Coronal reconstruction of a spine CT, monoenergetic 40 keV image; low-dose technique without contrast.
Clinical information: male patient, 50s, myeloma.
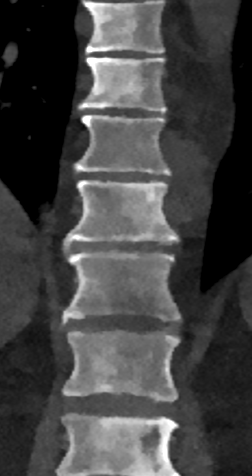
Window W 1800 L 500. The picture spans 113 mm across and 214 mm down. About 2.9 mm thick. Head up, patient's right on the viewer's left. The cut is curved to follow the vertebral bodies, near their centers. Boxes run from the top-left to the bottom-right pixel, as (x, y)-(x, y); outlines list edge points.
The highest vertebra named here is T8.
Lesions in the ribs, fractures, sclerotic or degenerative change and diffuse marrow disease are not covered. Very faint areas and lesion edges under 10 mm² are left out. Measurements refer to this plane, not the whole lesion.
Levels shown: T8 to L2.
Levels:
T8: (85, 0)-(164, 51); T9: (79, 57)-(166, 111); T10: (74, 115)-(169, 173); T11: (64, 182)-(178, 245); T12: (62, 253)-(180, 321); L1: (64, 331)-(179, 400); L2: (56, 414)-(179, 475)
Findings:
Lytic lesion, 20 by 8 mm, at (111, 297)-(155, 313).
Lytic lesion, 11 by 7 mm, at (141, 426)-(159, 448).